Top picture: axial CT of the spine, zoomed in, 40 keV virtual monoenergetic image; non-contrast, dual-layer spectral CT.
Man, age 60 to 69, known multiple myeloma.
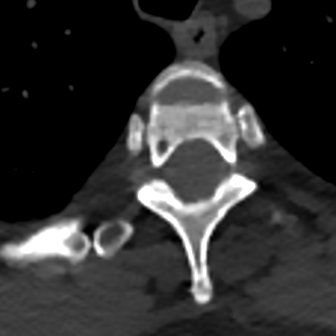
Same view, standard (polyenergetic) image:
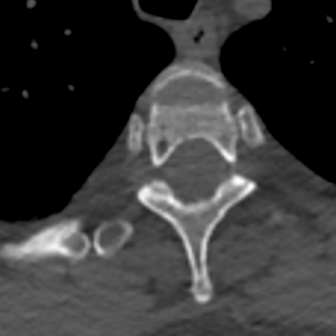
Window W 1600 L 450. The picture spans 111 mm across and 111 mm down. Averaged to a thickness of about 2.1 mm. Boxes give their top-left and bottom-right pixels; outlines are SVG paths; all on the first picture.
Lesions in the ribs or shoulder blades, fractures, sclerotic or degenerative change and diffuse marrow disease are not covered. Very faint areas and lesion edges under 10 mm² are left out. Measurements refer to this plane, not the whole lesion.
The slice lies in the thoracic spine.
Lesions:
4 x 3 mm focal osteolytic lesion, at x1=156 y1=141 x2=167 y2=152.